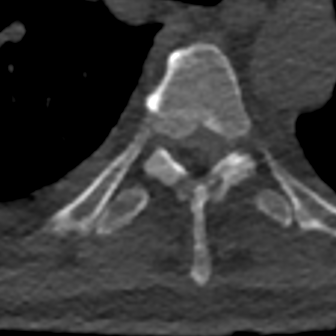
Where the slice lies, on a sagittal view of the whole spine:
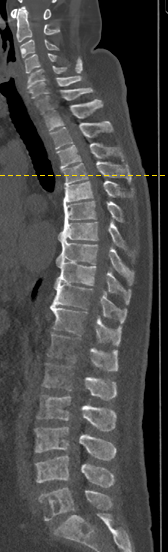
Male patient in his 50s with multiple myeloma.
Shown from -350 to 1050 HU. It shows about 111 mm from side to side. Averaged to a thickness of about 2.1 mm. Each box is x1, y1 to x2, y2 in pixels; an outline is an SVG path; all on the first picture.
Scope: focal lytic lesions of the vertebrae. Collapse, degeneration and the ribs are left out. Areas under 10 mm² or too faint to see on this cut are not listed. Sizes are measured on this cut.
First image: axial CT of the spine, zoomed in, conventional image; low-dose technique without contrast.
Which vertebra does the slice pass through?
The slice cuts parts of T4 and T5.
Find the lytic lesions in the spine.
No lytic lesion was outlined on this cut.